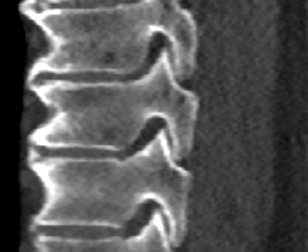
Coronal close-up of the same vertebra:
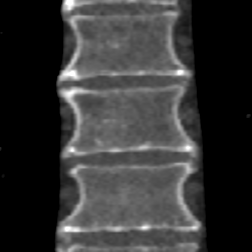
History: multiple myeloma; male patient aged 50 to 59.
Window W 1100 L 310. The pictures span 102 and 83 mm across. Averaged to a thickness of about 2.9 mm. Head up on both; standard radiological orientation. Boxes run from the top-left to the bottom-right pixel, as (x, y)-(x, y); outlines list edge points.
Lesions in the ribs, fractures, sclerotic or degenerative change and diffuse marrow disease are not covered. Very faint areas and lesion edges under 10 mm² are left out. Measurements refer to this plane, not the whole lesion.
Two enlarged CT reformats of a vertebra, sagittal then coronal, standard (polyenergetic) image; low-dose technique without contrast.
Region: thoracic spine.
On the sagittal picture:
- Focal lytic lesion, 1.3 x 0.6 cm, at (75, 87)-(113, 106); attenuation near 90 HU.
- Focal lytic lesion, 0.5 x 0.4 cm, at (102, 128)-(115, 140).
- Focal lytic lesion, partly visible, at (81, 245)-(104, 251).
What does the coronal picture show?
- Focal lytic lesion, 0.9 x 0.5 cm, at (77, 96)-(102, 111).
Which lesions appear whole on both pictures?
The lesion at (75, 87)-(113, 106) (sagittal) is the one at (77, 96)-(102, 111) (coronal): 13 mm front to back, 8 mm side to side, 6 mm tall.